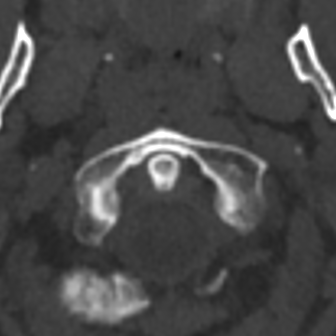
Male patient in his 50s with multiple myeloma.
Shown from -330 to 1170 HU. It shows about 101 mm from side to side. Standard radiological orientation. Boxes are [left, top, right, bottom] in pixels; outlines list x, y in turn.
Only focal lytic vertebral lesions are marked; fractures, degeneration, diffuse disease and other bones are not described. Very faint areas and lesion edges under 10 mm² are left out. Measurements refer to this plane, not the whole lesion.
Spine CT, axial close-up, standard (polyenergetic) image; low-dose technique without contrast.
Levels in the slice: C1 and C2.
Spine lesions on this image:
No lytic lesion is recorded on this cut.